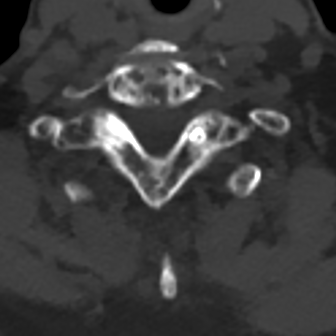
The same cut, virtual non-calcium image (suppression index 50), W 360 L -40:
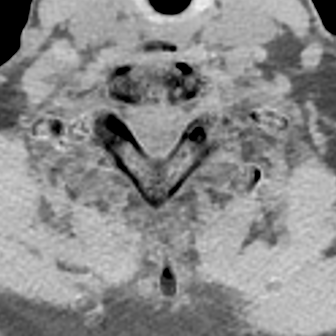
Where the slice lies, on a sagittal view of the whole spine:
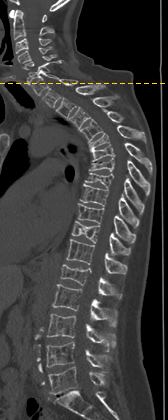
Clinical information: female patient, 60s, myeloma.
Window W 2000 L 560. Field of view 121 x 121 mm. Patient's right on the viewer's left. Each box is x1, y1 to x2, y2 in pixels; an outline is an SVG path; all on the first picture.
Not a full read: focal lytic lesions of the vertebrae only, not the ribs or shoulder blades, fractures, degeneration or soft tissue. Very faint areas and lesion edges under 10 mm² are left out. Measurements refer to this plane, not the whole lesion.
First image: axial CT slice, enlarged on the vertebra, monoenergetic 40 keV image; unenhanced low-dose dual-energy scan.
Levels in the slice: C6, C7, T1 and T2.
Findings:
[{"label": "focal osteolytic lesion", "size": "9 x 5 mm", "location": "in 2 parts (size of the first), x1=144 y1=84 x2=167 y2=102 and x1=130 y1=71 x2=143 y2=80"}]